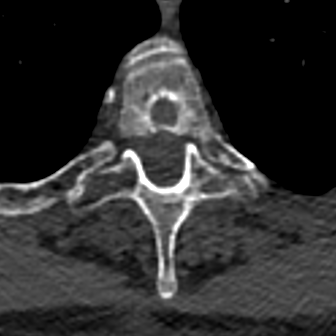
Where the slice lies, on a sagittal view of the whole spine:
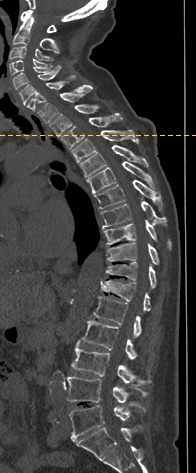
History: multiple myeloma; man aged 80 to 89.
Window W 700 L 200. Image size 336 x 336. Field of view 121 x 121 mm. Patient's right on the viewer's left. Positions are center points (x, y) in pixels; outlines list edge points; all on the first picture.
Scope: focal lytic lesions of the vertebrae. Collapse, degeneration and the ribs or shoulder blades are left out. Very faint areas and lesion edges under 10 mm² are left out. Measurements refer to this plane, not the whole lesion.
Top picture: axial CT of the spine, zoomed in, standard (polyenergetic) image; unenhanced low-dose dual-energy scan.
The slice cuts parts of T2, T3 and T4.
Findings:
Focal lytic lesion, 1.0 x 0.8 cm, outline (157, 100) (170, 100) (174, 104) (176, 120) (173, 123) (159, 123) (151, 118) (150, 110).